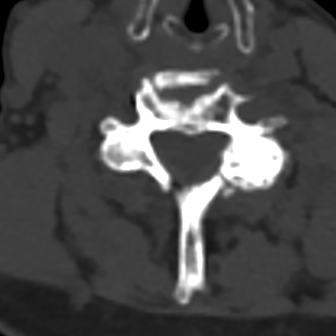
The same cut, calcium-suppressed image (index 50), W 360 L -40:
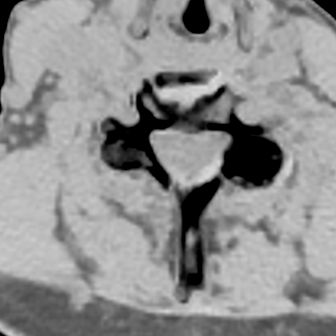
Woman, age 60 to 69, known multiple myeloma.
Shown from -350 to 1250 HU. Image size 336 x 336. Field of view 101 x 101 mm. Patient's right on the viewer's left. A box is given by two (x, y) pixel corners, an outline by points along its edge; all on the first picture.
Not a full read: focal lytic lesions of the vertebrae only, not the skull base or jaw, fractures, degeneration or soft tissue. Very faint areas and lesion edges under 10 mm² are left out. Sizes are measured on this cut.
Top picture: transverse CT image centered on the spine, virtual monoenergetic reconstruction at 40 keV; unenhanced low-dose dual-energy scan.
Cervical spine.
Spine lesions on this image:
| Finding | Size | Location |
|---|---|---|
| focal osteolytic lesion | 0.8 x 0.5 cm | (215, 95)-(230, 120) |